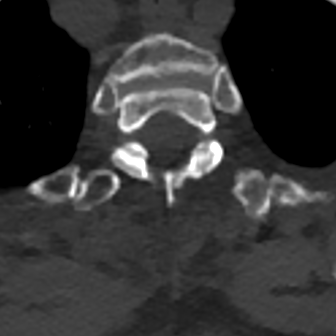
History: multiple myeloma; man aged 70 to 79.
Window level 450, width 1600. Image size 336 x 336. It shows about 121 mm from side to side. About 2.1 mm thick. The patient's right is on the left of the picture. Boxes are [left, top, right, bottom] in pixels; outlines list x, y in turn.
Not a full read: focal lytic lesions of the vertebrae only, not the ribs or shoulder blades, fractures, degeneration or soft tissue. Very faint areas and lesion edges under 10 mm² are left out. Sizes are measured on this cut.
Axial CT slice, enlarged on the vertebra, 40 keV virtual monoenergetic image; non-contrast, dual-layer spectral CT.
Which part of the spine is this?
Region: thoracic spine.
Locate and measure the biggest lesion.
Focal lytic lesion, 5 mm, at [137, 48, 146, 60].